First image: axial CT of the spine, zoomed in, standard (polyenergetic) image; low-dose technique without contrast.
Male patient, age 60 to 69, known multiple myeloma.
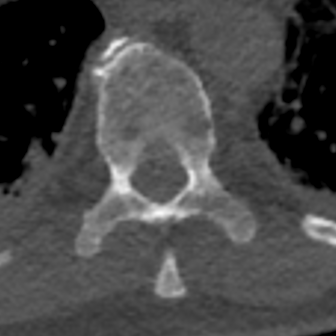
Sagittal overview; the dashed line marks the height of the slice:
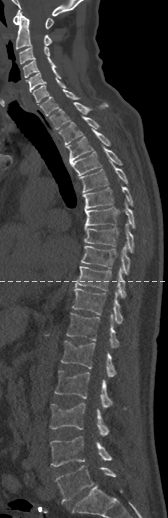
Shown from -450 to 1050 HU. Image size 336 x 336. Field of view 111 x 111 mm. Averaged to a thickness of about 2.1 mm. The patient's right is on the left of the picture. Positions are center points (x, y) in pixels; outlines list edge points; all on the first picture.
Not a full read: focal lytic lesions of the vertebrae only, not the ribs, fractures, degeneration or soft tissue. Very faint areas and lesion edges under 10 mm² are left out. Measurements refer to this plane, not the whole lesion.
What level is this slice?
The slice cuts parts of T9 and T10.
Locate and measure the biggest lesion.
9 x 8 mm focal osteolytic lesion, at center (197, 125).
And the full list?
6 x 5 mm focal osteolytic lesion, at center (130, 133).
7 x 4 mm focal osteolytic lesion, at center (175, 76).
9 x 8 mm focal osteolytic lesion, at center (197, 125).